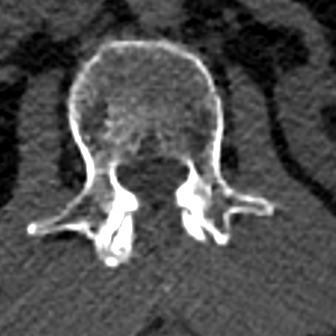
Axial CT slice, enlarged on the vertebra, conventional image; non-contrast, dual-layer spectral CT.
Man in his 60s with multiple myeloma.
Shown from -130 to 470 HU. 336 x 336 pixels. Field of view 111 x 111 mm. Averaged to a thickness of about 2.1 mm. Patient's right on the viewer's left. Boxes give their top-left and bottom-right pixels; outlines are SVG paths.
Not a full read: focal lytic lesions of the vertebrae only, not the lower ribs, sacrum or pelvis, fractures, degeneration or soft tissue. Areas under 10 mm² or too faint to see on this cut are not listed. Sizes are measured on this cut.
The slice lies in the lumbar spine.
Levels in the slice: L1 and L2.
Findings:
15 x 8 mm focal osteolytic lesion, at x1=81 y1=101 x2=107 y2=145. Focal osteolytic lesion, 6 x 5 mm, at x1=191 y1=133 x2=207 y2=151.
In all, two focal osteolytic lesions on this image. The largest measures 15 x 8 mm.